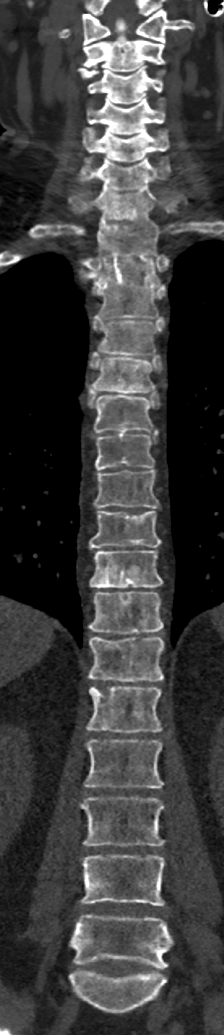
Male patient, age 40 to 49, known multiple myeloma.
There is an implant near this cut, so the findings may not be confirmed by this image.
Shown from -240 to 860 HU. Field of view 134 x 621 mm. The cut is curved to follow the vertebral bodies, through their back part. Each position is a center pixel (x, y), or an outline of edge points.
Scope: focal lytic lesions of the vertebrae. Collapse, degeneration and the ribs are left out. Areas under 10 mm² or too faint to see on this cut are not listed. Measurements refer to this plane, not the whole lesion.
Spine CT, coronal reformat, standard (polyenergetic) image; low-dose technique without contrast.
Vertebrae in view: C1 to L5.
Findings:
Focal lytic lesion, 6 by 4 mm, at center (129, 151). 6 by 4 mm focal lytic lesion, at center (139, 485). 6 by 5 mm focal lytic lesion, at center (135, 609). Focal lytic lesion, 14 by 12 mm, at center (111, 661); about 80 HU inside. 6 by 4 mm focal lytic lesion, at center (129, 708).
Total: five focal lytic lesions. The largest measures 14 by 12 mm.